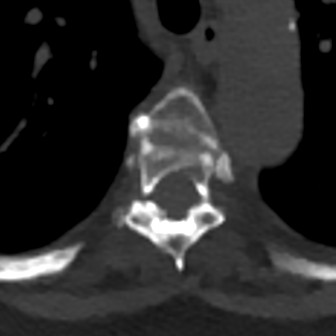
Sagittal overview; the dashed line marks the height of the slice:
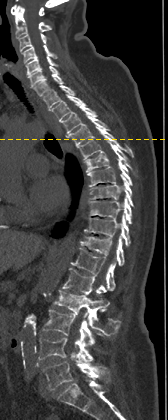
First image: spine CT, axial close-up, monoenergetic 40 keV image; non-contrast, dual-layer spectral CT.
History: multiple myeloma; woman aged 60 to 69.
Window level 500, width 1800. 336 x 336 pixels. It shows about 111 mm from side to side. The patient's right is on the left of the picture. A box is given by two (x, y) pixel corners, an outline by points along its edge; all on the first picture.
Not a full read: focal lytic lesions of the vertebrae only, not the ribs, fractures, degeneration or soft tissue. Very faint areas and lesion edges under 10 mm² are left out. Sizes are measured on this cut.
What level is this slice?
The slice cuts parts of T4 and T5.
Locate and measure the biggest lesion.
16 by 9 mm osteolytic lesion, outline (180, 96) (201, 115) (200, 127) (197, 127) (191, 116) (177, 110) (168, 113) (165, 118) (156, 118) (157, 111).
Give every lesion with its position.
- 16 by 9 mm osteolytic lesion, outline (180, 96) (201, 115) (200, 127) (197, 127) (191, 116) (177, 110) (168, 113) (165, 118) (156, 118) (157, 111).
- 9 by 4 mm osteolytic lesion, at (179, 166)-(204, 179).